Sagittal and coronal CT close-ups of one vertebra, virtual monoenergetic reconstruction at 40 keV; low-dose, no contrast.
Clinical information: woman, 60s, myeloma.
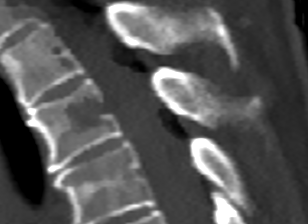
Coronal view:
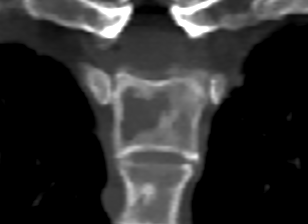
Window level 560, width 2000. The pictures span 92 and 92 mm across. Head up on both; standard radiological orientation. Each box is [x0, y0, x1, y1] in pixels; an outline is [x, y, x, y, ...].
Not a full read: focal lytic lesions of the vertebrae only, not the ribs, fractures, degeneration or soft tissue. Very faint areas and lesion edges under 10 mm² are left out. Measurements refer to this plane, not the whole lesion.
Thoracic spine.
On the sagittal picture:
- 1.1 x 0.9 cm osteolytic lesion, at [67, 98, 104, 127].
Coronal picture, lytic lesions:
- 1.8 x 1.3 cm osteolytic lesion, at [120, 89, 168, 139].
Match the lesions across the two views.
The lesion at [67, 98, 104, 127] (sagittal) is the one at [120, 89, 168, 139] (coronal): 11 mm front to back, 14 mm side to side, 15 mm tall.